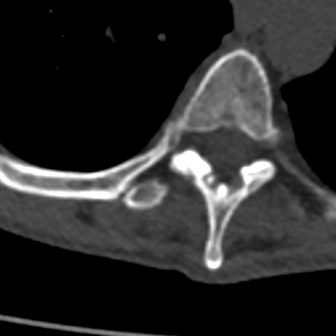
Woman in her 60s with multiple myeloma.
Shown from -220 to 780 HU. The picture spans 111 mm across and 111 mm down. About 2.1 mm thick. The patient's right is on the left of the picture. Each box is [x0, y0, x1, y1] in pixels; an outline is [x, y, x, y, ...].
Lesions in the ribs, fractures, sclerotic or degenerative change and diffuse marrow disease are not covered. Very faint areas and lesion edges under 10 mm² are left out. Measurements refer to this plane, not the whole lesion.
Axial CT of the spine, zoomed in, standard (polyenergetic) image; non-contrast, dual-layer spectral CT.
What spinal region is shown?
The slice lies in the thoracic spine.
The slice cuts parts of T5 and T6.
The vertebra's cross-section is at [171, 50, 273, 267].
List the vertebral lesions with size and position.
No lytic lesion was outlined on this cut.